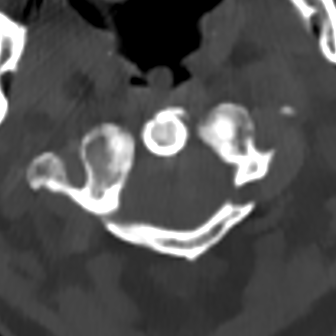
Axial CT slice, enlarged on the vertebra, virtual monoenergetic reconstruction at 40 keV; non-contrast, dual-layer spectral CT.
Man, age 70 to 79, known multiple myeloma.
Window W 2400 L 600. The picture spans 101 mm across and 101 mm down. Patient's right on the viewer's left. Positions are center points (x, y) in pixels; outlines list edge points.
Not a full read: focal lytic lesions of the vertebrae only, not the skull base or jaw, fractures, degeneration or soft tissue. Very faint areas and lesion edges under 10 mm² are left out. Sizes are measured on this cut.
Levels in the slice: C1 and C2.
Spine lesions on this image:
No lytic lesion was outlined on this cut.